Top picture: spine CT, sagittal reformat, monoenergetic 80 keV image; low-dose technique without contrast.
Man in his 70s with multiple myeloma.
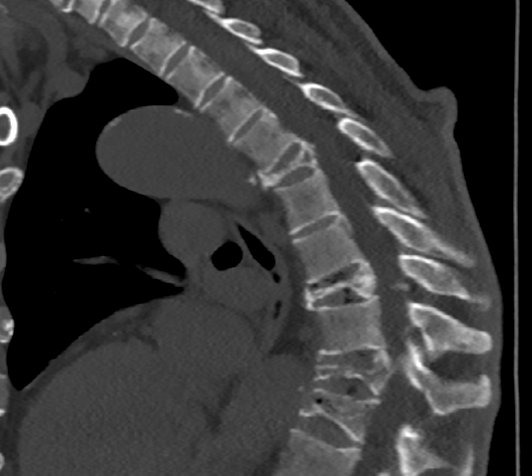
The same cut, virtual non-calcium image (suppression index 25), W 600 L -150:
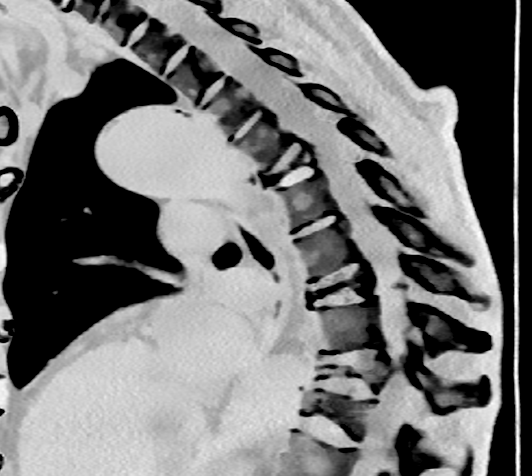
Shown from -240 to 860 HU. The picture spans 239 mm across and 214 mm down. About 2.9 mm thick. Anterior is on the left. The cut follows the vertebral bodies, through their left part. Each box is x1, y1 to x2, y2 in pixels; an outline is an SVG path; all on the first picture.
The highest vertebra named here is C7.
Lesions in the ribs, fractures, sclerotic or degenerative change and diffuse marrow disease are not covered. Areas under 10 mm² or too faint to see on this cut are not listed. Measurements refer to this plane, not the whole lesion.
Vertebrae in view: C7 to L1.
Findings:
Focal lytic lesion, 0.6 x 0.5 cm, at x1=219 y1=99 x2=229 y2=109. Partly shown focal lytic lesion, at x1=306 y1=463 x2=330 y2=475.
Total: two focal lytic lesions.